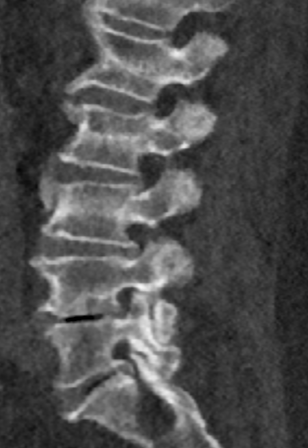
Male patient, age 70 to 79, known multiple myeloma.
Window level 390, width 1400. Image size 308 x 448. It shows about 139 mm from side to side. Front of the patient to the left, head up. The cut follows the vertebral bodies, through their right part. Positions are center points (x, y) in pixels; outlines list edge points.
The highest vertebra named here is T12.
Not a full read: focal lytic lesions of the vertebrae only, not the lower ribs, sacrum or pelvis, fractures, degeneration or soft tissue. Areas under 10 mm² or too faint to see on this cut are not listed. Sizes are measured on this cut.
Sagittal CT reformat of the spine, conventional reconstruction; low-dose technique without contrast.
The image shows T12 to L5.
Findings:
No lytic lesion was outlined on this cut.